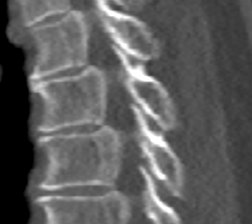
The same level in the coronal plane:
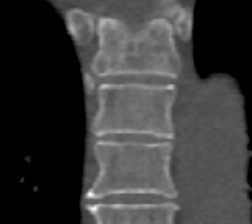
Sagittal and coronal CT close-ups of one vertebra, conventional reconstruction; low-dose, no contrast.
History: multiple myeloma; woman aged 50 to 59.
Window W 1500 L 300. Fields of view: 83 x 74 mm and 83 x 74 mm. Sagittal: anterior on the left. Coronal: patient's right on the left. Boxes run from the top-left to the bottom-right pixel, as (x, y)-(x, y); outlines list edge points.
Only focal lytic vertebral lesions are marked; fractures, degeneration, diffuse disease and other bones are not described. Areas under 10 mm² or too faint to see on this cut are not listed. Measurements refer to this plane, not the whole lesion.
The pictures show the thoracic spine.
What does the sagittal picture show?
Lytic lesion, 6 mm, at (70, 83)-(83, 99).
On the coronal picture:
6 mm lytic lesion, at (105, 91)-(115, 107).
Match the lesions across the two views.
The lesion at (70, 83)-(83, 99) (sagittal) is the one at (105, 91)-(115, 107) (coronal): 4 mm front to back, 3 mm side to side, 5 mm tall.